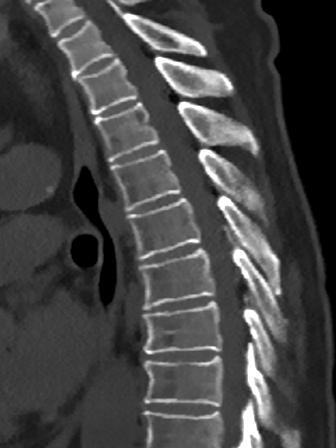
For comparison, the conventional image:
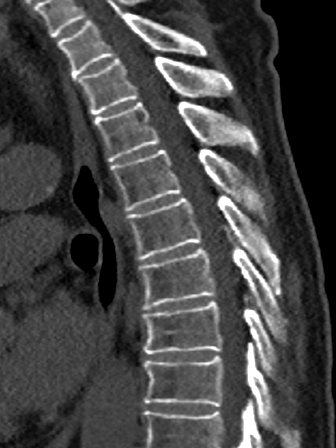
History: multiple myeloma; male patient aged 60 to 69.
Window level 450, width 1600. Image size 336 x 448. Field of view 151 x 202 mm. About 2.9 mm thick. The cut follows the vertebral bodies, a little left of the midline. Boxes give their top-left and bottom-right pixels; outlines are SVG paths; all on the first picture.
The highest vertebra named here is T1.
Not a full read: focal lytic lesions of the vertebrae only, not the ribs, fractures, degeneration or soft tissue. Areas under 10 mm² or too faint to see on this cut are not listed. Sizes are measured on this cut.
First image: spine CT, sagittal reformat, virtual monoenergetic reconstruction at 40 keV; non-contrast, dual-layer spectral CT.
Vertebrae in view: T1 to T10.
Lesions:
- 0.5 x 0.4 cm osteolytic lesion, at x1=136 y1=113 x2=144 y2=122.
- 0.9 x 0.5 cm osteolytic lesion, at x1=128 y1=186 x2=138 y2=204.
- 0.6 x 0.5 cm osteolytic lesion, at x1=143 y1=238 x2=153 y2=249.
- 0.6 x 0.4 cm osteolytic lesion, at x1=164 y1=335 x2=174 y2=345.
- Partly shown osteolytic lesion, outline M157 417L165 423V436L167 442L162 447H151V443L154 439L152 422Z.